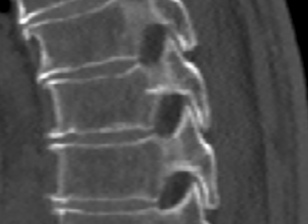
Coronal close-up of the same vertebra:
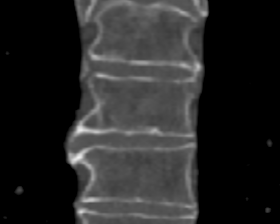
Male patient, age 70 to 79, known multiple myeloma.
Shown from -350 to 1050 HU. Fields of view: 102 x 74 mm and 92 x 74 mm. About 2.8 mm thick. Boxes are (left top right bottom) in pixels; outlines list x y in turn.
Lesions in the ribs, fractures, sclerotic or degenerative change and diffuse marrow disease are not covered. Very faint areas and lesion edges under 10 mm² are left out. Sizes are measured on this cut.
Two enlarged CT reformats of a vertebra, sagittal then coronal, standard (polyenergetic) image; unenhanced low-dose dual-energy scan.
Region: thoracic spine.
Centered on T6. Neighbors in view: T4, T5, T7 and T8.
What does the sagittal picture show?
No focal lytic lesion is marked on this image.
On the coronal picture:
No focal lytic lesion is marked on this image.